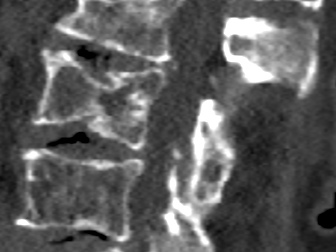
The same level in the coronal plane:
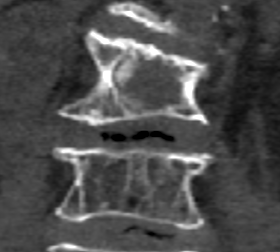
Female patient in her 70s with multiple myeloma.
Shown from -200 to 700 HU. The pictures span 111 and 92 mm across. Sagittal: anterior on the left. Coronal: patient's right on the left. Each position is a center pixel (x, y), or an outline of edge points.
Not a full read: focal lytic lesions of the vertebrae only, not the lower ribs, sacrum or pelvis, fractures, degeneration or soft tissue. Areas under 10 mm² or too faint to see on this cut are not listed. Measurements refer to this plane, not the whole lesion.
Sagittal and coronal CT close-ups of one vertebra, standard (polyenergetic) image; low-dose technique without contrast.
Region: lumbar spine.
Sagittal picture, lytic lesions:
[{"label": "osteolytic lesion", "size": "17 mm", "location": "in 3 parts (size of the first), center (69, 91), center (115, 102) and center (149, 81)"},
{"label": "osteolytic lesion", "size": "20 mm", "location": "in 4 parts (size of the first), outline (47, 159) (57, 162) (61, 168) (71, 165) (72, 173) (66, 182) (53, 190) (46, 198) (43, 207) (45, 218) (41, 218) (34, 204) (32, 184) (37, 180) (35, 171) (41, 162), center (114, 185), center (115, 212) and center (56, 213)"}]
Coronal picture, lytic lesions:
[{"label": "osteolytic lesion", "size": "19 mm", "location": "center (152, 84)"},
{"label": "osteolytic lesion", "size": "23 mm", "location": "in 3 parts (size of the first), center (114, 184), outline (151, 158) (158, 160) (158, 171) (155, 175) (155, 181) (158, 184) (164, 183) (168, 177) (173, 177) (178, 182) (176, 194) (169, 201) (154, 197) (156, 186) (147, 173) (147, 161) and center (74, 197)"}]